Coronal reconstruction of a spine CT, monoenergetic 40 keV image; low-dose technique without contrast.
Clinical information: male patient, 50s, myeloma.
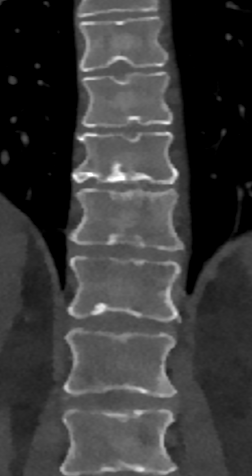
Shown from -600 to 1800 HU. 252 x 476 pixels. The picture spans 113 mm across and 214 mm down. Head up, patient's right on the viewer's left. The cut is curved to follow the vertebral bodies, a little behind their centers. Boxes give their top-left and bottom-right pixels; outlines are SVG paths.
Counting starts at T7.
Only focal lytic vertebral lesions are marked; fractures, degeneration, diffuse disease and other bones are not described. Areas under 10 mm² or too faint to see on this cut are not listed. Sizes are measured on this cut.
Vertebrae in view: T7 to L2.
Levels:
T7: x1=79 y1=0 x2=159 y2=16; T8: x1=79 y1=16 x2=167 y2=71; T9: x1=84 y1=72 x2=172 y2=125; T10: x1=73 y1=132 x2=178 y2=183; T11: x1=71 y1=189 x2=182 y2=250; T12: x1=68 y1=256 x2=180 y2=321; L1: x1=64 y1=329 x2=176 y2=396; L2: x1=60 y1=409 x2=176 y2=475
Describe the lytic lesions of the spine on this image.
- Lytic lesion, 8 by 6 mm, at x1=137 y1=430 x2=154 y2=445.